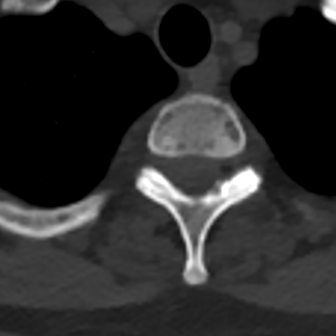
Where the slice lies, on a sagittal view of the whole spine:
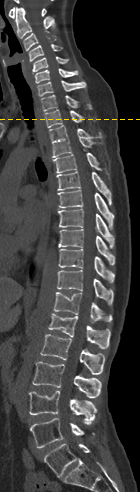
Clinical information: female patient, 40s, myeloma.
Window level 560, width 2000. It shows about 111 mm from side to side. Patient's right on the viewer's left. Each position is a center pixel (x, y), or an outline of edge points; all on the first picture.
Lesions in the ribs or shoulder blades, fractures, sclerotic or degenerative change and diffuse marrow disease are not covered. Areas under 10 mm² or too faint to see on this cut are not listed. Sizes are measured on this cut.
Top picture: axial CT slice, enlarged on the vertebra, 40 keV virtual monoenergetic image; non-contrast, dual-layer spectral CT.
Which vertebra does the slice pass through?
The slice cuts parts of T2 and T3.
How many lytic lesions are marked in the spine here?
One focal osteolytic lesion.
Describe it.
Focal osteolytic lesion, 6 x 3 mm, at center (232, 130).